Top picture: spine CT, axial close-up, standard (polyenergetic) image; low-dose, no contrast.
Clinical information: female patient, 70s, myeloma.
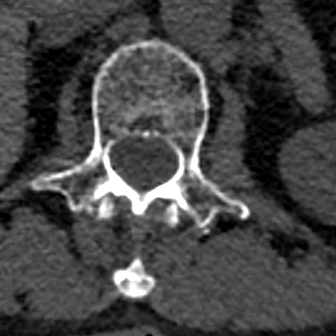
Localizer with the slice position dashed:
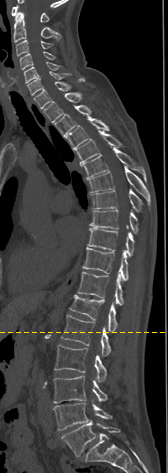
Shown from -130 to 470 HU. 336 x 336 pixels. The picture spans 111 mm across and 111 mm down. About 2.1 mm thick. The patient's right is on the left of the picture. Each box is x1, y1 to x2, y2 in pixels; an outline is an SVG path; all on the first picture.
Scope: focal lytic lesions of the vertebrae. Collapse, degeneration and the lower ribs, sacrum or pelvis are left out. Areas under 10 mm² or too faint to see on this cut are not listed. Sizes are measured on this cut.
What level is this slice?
Levels in the slice: T12 and L1.
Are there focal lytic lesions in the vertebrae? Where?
- Lytic lesion, 6 by 5 mm, at x1=182 y1=75 x2=198 y2=92.
- Lytic lesion, 5 by 3 mm, at x1=195 y1=110 x2=203 y2=124.